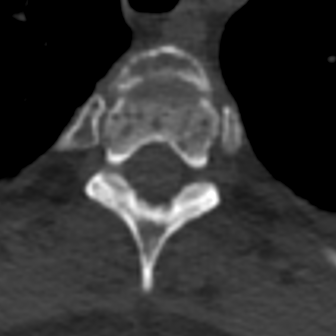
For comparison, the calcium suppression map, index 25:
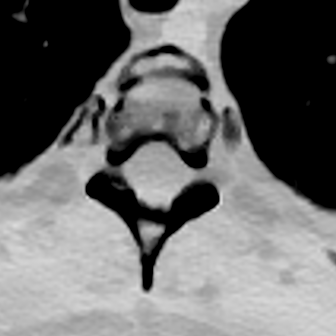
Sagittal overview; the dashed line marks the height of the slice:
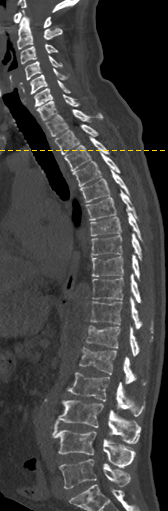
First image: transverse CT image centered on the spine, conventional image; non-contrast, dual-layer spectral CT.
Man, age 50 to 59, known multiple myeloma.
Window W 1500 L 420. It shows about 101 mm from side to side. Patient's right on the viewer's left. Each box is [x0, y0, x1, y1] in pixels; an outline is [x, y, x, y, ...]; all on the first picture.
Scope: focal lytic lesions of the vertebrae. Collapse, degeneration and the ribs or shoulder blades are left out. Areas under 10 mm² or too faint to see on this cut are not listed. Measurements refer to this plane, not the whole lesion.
The slice cuts parts of T2 and T3.
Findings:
- Focal osteolytic lesion, 6 x 3 mm, at [194, 120, 209, 137].